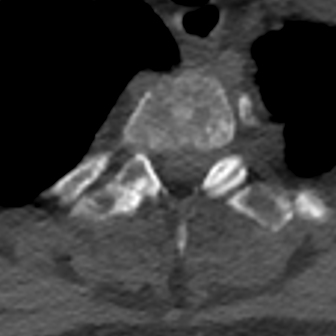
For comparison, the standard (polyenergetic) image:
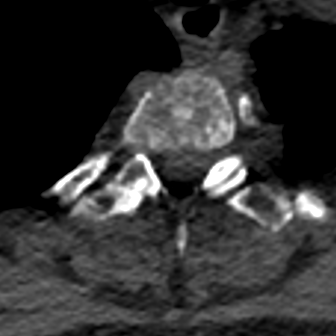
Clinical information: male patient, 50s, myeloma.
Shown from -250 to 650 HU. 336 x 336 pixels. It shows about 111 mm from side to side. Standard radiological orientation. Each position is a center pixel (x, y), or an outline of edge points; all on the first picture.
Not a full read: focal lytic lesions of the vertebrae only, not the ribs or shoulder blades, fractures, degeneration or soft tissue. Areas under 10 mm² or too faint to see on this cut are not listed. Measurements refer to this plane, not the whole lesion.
First image: axial CT slice, enlarged on the vertebra, virtual monoenergetic reconstruction at 80 keV; low-dose, no contrast.
Region: thoracic spine.
Levels in the slice: T2 and T3.
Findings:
- 38 x 15 mm focal osteolytic lesion, in 3 parts (size of the first), outline (184, 60) (191, 63) (223, 60) (229, 63) (235, 69) (241, 87) (235, 105) (228, 103) (224, 87) (218, 78) (202, 76) (201, 68) (184, 68) (176, 76) (162, 75) (158, 85) (153, 90) (147, 90) (137, 100) (131, 100) (127, 96) (127, 82) (139, 69) (167, 72), center (199, 124) and center (161, 113).
- 8 x 5 mm focal osteolytic lesion, at center (134, 171).